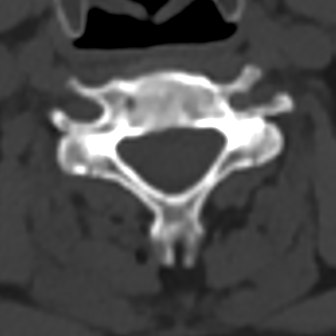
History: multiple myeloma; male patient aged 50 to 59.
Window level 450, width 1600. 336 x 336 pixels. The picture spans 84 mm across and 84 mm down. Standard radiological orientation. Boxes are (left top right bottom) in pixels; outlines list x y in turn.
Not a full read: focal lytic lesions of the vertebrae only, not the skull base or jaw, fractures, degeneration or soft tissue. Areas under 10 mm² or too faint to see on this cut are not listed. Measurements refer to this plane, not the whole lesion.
Axial CT slice, enlarged on the vertebra, virtual monoenergetic reconstruction at 40 keV; non-contrast, dual-layer spectral CT.
Cervical spine.
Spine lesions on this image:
No lytic lesion was outlined on this cut.